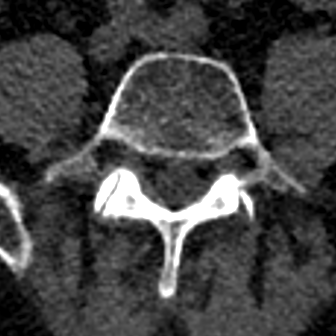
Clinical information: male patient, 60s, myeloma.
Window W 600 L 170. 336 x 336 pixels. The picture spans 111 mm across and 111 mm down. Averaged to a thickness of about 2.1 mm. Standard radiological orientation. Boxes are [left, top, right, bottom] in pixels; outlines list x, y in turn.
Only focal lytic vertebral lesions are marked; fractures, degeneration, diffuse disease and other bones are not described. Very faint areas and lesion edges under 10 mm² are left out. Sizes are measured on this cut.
Axial CT of the spine, zoomed in, conventional reconstruction; low-dose technique without contrast.
Lumbar spine.
The slice passes through L5.
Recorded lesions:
Focal osteolytic lesion, 11 mm, at [164, 125, 196, 150]; mean about 20 HU. 6 mm focal osteolytic lesion, at [226, 116, 243, 127].
Summary: two focal osteolytic lesions. The largest measures 11 mm.